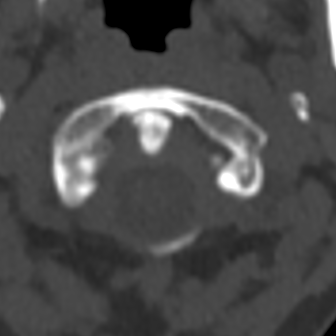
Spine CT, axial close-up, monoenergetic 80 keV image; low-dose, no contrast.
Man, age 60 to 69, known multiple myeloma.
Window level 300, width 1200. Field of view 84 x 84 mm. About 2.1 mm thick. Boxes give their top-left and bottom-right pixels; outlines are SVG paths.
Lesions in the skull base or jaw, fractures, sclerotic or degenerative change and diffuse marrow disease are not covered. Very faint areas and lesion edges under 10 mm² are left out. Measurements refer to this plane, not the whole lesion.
Levels in the slice: C1 and C2.
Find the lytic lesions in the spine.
No lytic lesion was outlined on this cut.